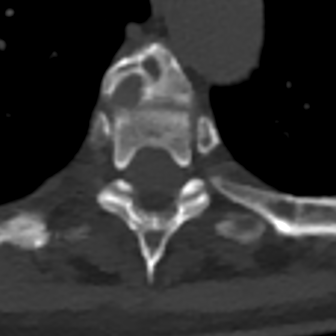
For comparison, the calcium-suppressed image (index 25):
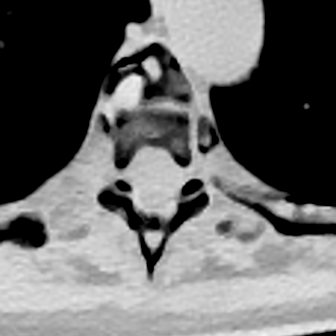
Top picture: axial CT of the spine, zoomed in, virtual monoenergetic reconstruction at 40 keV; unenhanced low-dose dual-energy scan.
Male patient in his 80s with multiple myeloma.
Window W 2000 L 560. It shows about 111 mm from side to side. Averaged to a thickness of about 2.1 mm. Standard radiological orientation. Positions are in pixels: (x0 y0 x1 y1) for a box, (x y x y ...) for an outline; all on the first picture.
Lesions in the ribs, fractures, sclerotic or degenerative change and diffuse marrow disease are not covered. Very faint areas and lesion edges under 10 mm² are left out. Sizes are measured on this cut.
Region: thoracic spine.
The slice cuts parts of T4, T5 and T6.
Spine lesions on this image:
0.7 x 0.5 cm osteolytic lesion, at (144 59 161 78).